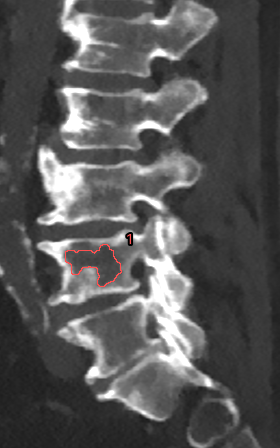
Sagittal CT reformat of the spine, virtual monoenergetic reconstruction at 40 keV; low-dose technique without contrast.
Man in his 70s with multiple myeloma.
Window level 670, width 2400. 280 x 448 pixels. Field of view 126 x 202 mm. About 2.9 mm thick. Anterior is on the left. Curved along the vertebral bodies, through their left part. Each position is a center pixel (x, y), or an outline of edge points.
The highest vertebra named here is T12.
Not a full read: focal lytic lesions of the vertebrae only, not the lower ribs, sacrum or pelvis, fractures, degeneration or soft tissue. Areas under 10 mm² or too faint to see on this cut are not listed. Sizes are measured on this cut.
Vertebrae in view: T12 to L5.
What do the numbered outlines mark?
1. Focal osteolytic lesion, 26 by 18 mm, outline (103, 245) (106, 245) (112, 251) (113, 258) (119, 264) (120, 271) (112, 280) (100, 285) (98, 283) (100, 275) (96, 266) (82, 266) (77, 273) (72, 272) (72, 264) (66, 260) (66, 252) (90, 251) (94, 254).